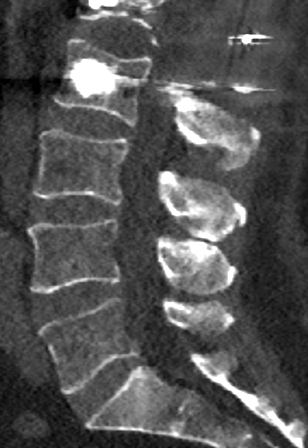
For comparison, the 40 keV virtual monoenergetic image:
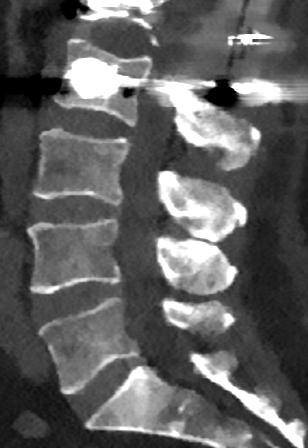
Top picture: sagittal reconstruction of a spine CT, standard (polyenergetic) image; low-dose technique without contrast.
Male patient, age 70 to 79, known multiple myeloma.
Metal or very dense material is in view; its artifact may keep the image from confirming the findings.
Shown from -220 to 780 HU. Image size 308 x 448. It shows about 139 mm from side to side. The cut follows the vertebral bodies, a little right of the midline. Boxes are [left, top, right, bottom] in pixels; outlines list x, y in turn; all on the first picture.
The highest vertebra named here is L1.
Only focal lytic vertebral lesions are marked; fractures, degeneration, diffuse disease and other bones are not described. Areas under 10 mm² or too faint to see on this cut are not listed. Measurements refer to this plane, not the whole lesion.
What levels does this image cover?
Levels shown: L1 to L5.
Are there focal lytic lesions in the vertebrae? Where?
No lytic lesion was outlined on this cut.